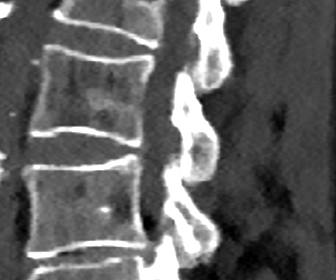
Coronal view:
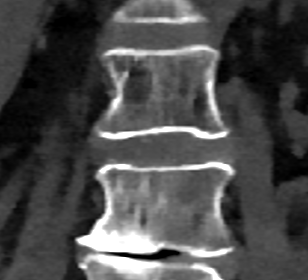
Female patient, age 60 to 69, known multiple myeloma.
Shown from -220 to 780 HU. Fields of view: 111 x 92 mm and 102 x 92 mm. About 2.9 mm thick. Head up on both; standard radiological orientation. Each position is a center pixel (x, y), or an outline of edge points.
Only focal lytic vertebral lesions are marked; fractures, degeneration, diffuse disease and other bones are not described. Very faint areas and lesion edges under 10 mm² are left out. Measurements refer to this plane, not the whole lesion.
Two enlarged CT reformats of a vertebra, sagittal then coronal, virtual monoenergetic reconstruction at 40 keV; low-dose, no contrast.
The pictures show the lumbar spine.
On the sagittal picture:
Lytic lesion, 9 mm, outline (69, 78) (73, 78) (76, 89) (85, 101) (81, 102) (77, 98) (75, 103) (72, 103) (62, 92) (67, 87).
Lytic lesion, 8 mm, at center (104, 120).
Lytic lesion, 16 mm, at center (120, 200).
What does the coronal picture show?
- Lytic lesion, 14 mm, at center (137, 82).
- Lytic lesion, 16 mm, seen as 2 separate areas, of which the first was measured, outline (199, 86) (205, 89) (206, 98) (202, 114) (206, 121) (205, 124) (211, 128) (201, 129) (196, 125) (177, 125) (177, 121) (191, 121) (195, 118) (194, 89) and center (184, 87).